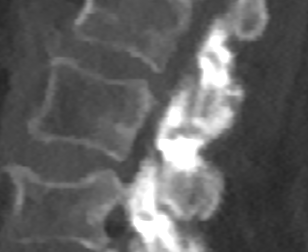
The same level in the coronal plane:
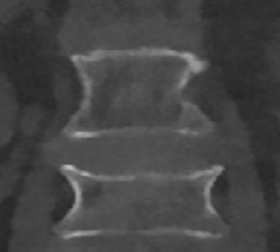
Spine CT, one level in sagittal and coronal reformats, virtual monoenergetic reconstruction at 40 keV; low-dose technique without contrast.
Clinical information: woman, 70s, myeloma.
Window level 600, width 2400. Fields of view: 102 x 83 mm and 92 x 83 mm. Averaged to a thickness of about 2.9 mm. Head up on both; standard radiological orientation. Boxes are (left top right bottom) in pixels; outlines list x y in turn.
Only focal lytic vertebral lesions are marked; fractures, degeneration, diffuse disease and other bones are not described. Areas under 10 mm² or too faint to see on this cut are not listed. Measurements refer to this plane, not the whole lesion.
Region: thoracic and lumbar spine.
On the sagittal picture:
14 x 6 mm focal osteolytic lesion, at (58 86 76 127).
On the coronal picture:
16 x 7 mm focal osteolytic lesion, outline (111 73 120 79 118 88 109 94 112 101 107 118 99 120 93 117 93 101 96 91). Focal osteolytic lesion, 8 x 5 mm, at (81 184 101 202).
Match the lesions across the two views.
Sagittal (58 86 76 127) matches coronal (93 73 120 120); AP 6 mm, transverse 9 mm, craniocaudal 16 mm.